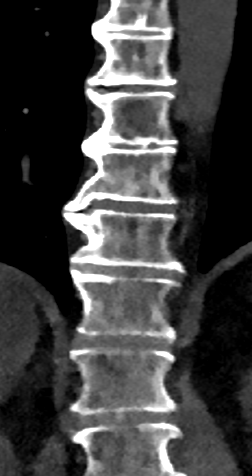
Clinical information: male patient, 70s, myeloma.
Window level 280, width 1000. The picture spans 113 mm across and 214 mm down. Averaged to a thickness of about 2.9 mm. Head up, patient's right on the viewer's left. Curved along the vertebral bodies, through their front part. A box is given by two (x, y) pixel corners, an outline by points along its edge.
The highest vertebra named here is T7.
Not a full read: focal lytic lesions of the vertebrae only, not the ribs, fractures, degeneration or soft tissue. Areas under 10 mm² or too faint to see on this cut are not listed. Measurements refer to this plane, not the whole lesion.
Coronal reconstruction of a spine CT, monoenergetic 40 keV image; low-dose, no contrast.
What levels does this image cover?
The image shows T7 to L2.
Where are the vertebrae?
T7: (94, 0)-(171, 31); T8: (88, 33)-(175, 84); T9: (83, 92)-(174, 146); T10: (67, 148)-(175, 209); T11: (65, 211)-(181, 269); T12: (72, 271)-(177, 338); L1: (70, 349)-(173, 412); L2: (74, 424)-(183, 475)
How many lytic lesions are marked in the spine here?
Eight osteolytic lesions.
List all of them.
Osteolytic lesion, 5 by 3 mm, at (148, 14)-(154, 24).
Osteolytic lesion, partly visible, at (152, 0)-(160, 6).
Osteolytic lesion, 14 by 12 mm, at (116, 40)-(146, 67).
Osteolytic lesion, 20 by 18 mm, at (115, 100)-(157, 139).
Osteolytic lesion, 13 by 7 mm, seen as 2 separate areas, of which the first was measured, (144, 221)-(167, 243) and (127, 219)-(136, 236).
Osteolytic lesion, 10 by 6 mm, at (94, 354)-(112, 371).
Osteolytic lesion, 6 by 3 mm, at (146, 357)-(153, 370).
Osteolytic lesion, 8 by 5 mm, at (142, 452)-(153, 467).